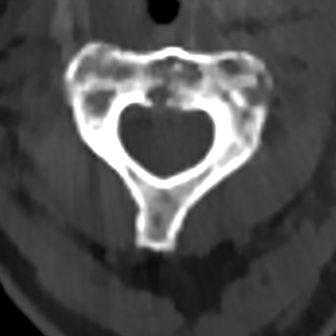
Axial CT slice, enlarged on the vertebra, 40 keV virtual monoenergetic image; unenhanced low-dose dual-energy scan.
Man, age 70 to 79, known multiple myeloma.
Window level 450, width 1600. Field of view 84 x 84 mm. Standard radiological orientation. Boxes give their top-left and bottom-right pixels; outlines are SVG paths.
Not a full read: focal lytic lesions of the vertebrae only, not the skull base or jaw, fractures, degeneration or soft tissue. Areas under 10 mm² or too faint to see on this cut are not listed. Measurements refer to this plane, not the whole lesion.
The slice passes through C2.
C2 lies at x1=65 y1=44 x2=271 y2=250.
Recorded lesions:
[{"label": "focal lytic lesion", "size": "7 mm", "location": "x1=86 y1=91 x2=111 y2=113"},
{"label": "focal lytic lesion", "size": "4 mm", "location": "x1=114 y1=67 x2=131 y2=78"},
{"label": "focal lytic lesion", "size": "14 mm", "location": "outline M168 56L196 64L201 76L194 86L187 85L180 78L171 79L166 85L169 97L157 105L148 92L153 87L161 86L163 81L152 73L151 67L156 60Z"},
{"label": "focal lytic lesion", "size": "5 mm", "location": "x1=222 y1=59 x2=240 y2=74"}]